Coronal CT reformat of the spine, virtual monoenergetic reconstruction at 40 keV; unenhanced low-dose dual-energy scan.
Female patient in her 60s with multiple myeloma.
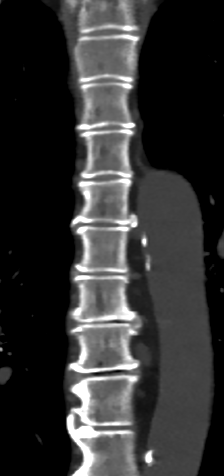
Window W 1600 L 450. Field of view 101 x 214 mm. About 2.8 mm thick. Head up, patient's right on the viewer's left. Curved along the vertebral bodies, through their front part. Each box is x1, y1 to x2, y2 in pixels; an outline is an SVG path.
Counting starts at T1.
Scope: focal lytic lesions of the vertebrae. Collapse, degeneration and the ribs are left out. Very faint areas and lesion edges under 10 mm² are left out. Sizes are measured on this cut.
Levels shown: T1 to T10.
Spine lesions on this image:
10 x 3 mm lytic lesion, at x1=96 y1=288 x2=103 y2=310.
6 x 4 mm lytic lesion, at x1=97 y1=440 x2=108 y2=449.